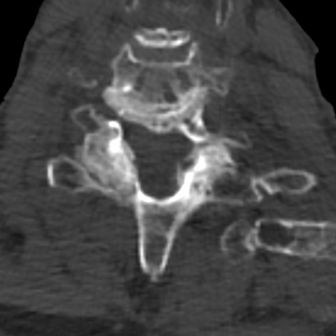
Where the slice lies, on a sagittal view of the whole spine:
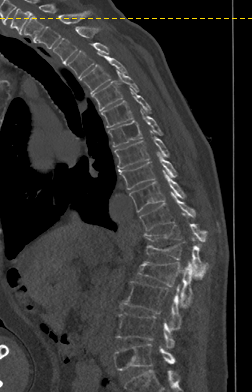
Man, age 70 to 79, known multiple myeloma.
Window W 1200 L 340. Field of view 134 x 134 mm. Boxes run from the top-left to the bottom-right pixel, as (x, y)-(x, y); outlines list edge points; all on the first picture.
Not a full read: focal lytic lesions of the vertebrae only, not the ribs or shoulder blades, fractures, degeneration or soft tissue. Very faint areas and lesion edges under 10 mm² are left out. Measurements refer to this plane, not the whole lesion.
Top picture: transverse CT image centered on the spine, standard (polyenergetic) image; low-dose, no contrast.
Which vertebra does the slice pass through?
Levels in the slice: C5, C6, C7, T1 and T2.
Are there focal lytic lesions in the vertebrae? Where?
- 6 x 4 mm focal lytic lesion, at (165, 88)-(175, 101).
- 5 x 4 mm focal lytic lesion, at (177, 70)-(186, 81).